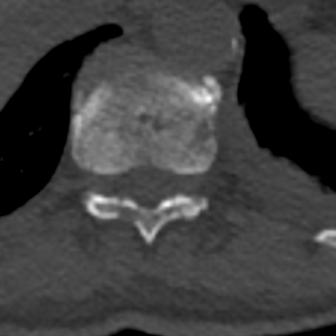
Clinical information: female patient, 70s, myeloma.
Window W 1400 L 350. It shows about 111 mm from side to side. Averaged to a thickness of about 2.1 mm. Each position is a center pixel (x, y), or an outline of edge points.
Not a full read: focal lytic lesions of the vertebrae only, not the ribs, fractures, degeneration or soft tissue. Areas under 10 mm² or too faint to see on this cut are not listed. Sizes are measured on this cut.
Axial CT slice, enlarged on the vertebra, conventional reconstruction; non-contrast, dual-layer spectral CT.
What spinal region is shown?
Region: thoracic spine.
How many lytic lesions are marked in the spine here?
One focal lytic lesion.
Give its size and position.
- 7 mm focal lytic lesion, at center (202, 131).